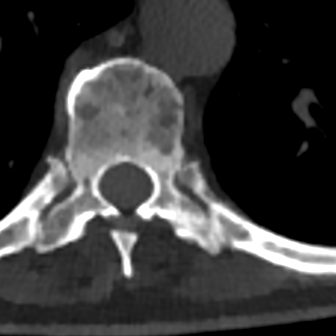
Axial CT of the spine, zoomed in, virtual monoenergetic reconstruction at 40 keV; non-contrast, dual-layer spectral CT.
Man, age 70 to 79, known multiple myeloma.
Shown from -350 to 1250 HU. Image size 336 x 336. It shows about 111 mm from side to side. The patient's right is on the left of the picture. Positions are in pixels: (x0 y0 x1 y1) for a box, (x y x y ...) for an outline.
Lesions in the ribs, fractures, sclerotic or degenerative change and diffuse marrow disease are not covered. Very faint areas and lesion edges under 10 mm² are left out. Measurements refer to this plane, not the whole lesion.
Region: thoracic spine.
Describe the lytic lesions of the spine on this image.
| Finding | Size | Location |
|---|---|---|
| focal osteolytic lesion | 5 x 4 mm | (160 114 174 127) |